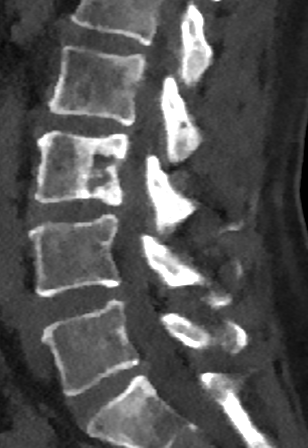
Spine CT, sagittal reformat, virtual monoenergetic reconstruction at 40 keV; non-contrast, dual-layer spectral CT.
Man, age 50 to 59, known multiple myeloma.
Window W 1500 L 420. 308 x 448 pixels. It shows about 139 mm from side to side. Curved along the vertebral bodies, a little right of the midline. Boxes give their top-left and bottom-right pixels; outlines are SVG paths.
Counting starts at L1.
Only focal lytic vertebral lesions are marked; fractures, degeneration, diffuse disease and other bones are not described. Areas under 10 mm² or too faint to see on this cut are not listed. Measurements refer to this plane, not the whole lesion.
The image shows L1 to L5.
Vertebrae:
L1: x1=72 y1=0 x2=212 y2=84; L2: x1=50 y1=46 x2=199 y2=160; L3: x1=35 y1=131 x2=190 y2=229; L4: x1=29 y1=215 x2=227 y2=305; L5: x1=42 y1=300 x2=244 y2=393
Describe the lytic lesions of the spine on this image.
Lytic lesion, 7 mm, at x1=78 y1=88 x2=90 y2=101. 10 mm lytic lesion, in 2 parts (size of the first), x1=94 y1=155 x2=114 y2=170 and x1=87 y1=173 x2=108 y2=188.
Summary: two lytic lesions. The largest measures 10 mm.